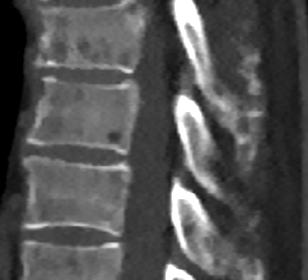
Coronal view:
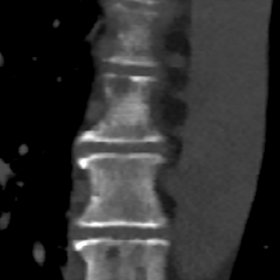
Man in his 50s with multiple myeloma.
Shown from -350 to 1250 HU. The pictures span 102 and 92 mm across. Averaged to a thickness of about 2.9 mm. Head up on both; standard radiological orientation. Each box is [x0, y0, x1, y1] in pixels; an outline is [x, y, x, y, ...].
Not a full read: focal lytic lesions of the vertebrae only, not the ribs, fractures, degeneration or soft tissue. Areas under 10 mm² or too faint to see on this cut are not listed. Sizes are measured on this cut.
Sagittal and coronal CT close-ups of one vertebra, virtual monoenergetic reconstruction at 40 keV; unenhanced low-dose dual-energy scan.
The pictures show the thoracic spine.
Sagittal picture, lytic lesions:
4 x 3 mm focal osteolytic lesion, at [54, 42, 64, 54].
5 x 4 mm focal osteolytic lesion, at [56, 16, 67, 27].
4 x 4 mm focal osteolytic lesion, at [77, 40, 88, 52].
5 x 2 mm focal osteolytic lesion, at [36, 79, 43, 94].
5 x 4 mm focal osteolytic lesion, at [107, 132, 120, 143].
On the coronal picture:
- 7 x 5 mm focal osteolytic lesion, at [112, 76, 132, 92].
- 5 x 4 mm focal osteolytic lesion, at [106, 247, 119, 261].
- Partly shown focal osteolytic lesion, at [135, 267, 146, 279].
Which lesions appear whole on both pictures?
The lesion at [36, 79, 43, 94] (sagittal) is the one at [112, 76, 132, 92] (coronal): 2 mm front to back, 7 mm side to side, 5 mm tall.